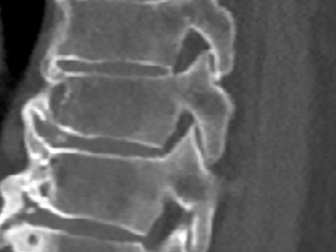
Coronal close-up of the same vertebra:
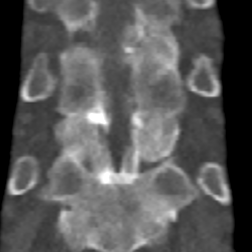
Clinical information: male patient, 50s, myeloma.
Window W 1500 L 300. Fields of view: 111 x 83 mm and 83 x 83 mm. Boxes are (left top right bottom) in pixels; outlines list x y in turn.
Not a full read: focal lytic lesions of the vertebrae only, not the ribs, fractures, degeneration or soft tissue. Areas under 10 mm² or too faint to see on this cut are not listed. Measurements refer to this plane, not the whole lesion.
Spine CT, one level in sagittal and coronal reformats, standard (polyenergetic) image; non-contrast, dual-layer spectral CT.
The pictures show the thoracic spine.
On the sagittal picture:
10 x 5 mm osteolytic lesion, outline (77 7 85 13 82 22 85 31 74 36 70 33 70 28). 8 x 4 mm osteolytic lesion, at (196 93 216 107). 8 x 5 mm osteolytic lesion, at (107 197 128 212).
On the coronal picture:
Osteolytic lesion, 4 x 4 mm, at (72 86 84 97).
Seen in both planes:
Sagittal (196 93 216 107) matches coronal (72 86 84 97); AP 7 mm, transverse 4 mm, craniocaudal 5 mm.